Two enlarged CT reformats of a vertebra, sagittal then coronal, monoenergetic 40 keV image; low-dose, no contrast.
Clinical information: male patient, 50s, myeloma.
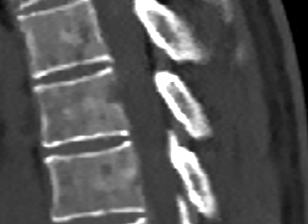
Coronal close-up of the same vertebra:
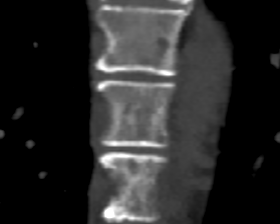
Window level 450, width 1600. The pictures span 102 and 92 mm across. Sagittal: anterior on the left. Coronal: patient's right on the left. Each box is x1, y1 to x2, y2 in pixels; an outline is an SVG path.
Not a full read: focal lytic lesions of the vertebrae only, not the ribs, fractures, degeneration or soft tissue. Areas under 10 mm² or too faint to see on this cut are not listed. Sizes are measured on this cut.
The pictures show the thoracic spine.
Centered on T6. Also in view: T5 and T7.
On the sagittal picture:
Focal lytic lesion, 7 mm, at x1=79 y1=22 x2=90 y2=42.
Focal lytic lesion, 6 mm, at x1=108 y1=84 x2=119 y2=102.
Focal lytic lesion, 6 mm, at x1=58 y1=172 x2=73 y2=186.
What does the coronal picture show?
Focal lytic lesion, 7 mm, at x1=157 y1=37 x2=168 y2=58.
Focal lytic lesion, 13 mm, outline M129 103H131L132 110L141 105H159V107L153 117L147 120L149 123L144 129H138L137 117L132 111L121 114Z.